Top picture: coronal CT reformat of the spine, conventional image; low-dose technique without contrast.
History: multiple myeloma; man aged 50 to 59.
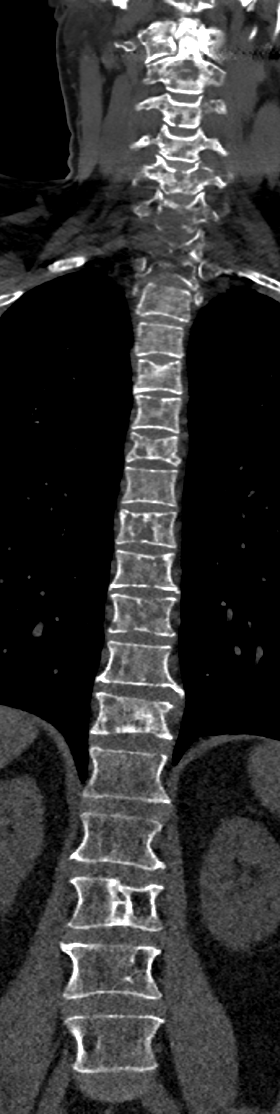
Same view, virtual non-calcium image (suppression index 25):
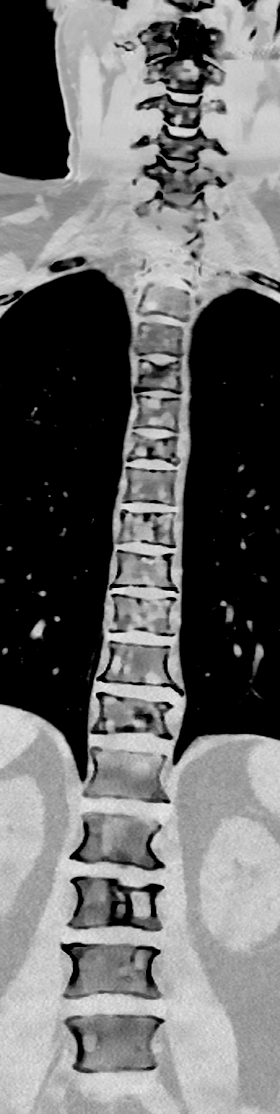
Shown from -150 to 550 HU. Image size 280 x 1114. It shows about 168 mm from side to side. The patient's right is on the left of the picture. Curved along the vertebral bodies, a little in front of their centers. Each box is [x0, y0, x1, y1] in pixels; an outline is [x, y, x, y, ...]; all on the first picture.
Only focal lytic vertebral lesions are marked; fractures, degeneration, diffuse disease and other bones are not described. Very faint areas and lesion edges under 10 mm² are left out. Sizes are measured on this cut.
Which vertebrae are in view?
The image shows C1 to L5.
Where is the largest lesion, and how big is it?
Osteolytic lesion, 71 mm, seen as 4 separate areas, of which the first was measured, outline [197, 202, 201, 202, 199, 213, 203, 216, 191, 219, 198, 225, 181, 226, 186, 233, 195, 235, 180, 244, 168, 245, 170, 253, 176, 248, 191, 249, 188, 258, 177, 261, 192, 267, 191, 278, 179, 273, 146, 277, 141, 295, 135, 300, 138, 286, 135, 283, 126, 285, 132, 281, 125, 277, 135, 270, 134, 277, 142, 278, 153, 270, 154, 264, 146, 268, 146, 258, 139, 256, 134, 264, 115, 265, 114, 252, 128, 245, 128, 237, 149, 224, 149, 218, 163, 208, 197, 211, 193, 207], [156, 278, 190, 289], [146, 303, 155, 309] and [190, 302, 196, 310].
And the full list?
Osteolytic lesion, 4 mm, at [151, 72, 157, 78].
Osteolytic lesion, 14 mm, at [175, 60, 198, 80].
Osteolytic lesion, 6 mm, at [174, 115, 181, 123].
Osteolytic lesion, 8 mm, at [161, 135, 171, 144].
Osteolytic lesion, 6 mm, at [175, 171, 183, 180].
Osteolytic lesion, 15 mm, at [190, 169, 207, 189].
Osteolytic lesion, 71 mm, seen as 4 separate areas, of which the first was measured, outline [197, 202, 201, 202, 199, 213, 203, 216, 191, 219, 198, 225, 181, 226, 186, 233, 195, 235, 180, 244, 168, 245, 170, 253, 176, 248, 191, 249, 188, 258, 177, 261, 192, 267, 191, 278, 179, 273, 146, 277, 141, 295, 135, 300, 138, 286, 135, 283, 126, 285, 132, 281, 125, 277, 135, 270, 134, 277, 142, 278, 153, 270, 154, 264, 146, 268, 146, 258, 139, 256, 134, 264, 115, 265, 114, 252, 128, 245, 128, 237, 149, 224, 149, 218, 163, 208, 197, 211, 193, 207], [156, 278, 190, 289], [146, 303, 155, 309] and [190, 302, 196, 310].
Osteolytic lesion, 7 mm, at [142, 326, 149, 335].
Osteolytic lesion, 12 mm, seen as 2 separate areas, of which the first was measured, [162, 372, 177, 386] and [142, 363, 150, 369].
Osteolytic lesion, 10 mm, at [145, 398, 158, 407].
Osteolytic lesion, 7 mm, at [148, 418, 159, 423].
Osteolytic lesion, 6 mm, at [162, 412, 170, 418].
Osteolytic lesion, 7 mm, at [135, 448, 145, 455].
Osteolytic lesion, 6 mm, at [158, 444, 162, 452].
Osteolytic lesion, 8 mm, at [132, 482, 141, 491].
Osteolytic lesion, 6 mm, at [158, 490, 165, 497].
Osteolytic lesion, 22 mm, outline [127, 514, 133, 517, 140, 516, 142, 521, 142, 523, 138, 524, 140, 528, 145, 527, 148, 521, 152, 523, 150, 527, 152, 530, 152, 540, 135, 538, 137, 534, 132, 529, 132, 522, 125, 522].
Osteolytic lesion, 10 mm, at [158, 513, 171, 527].
Osteolytic lesion, 23 mm, seen as 2 separate areas, of which the first was measured, outline [129, 559, 132, 559, 134, 564, 131, 567, 132, 571, 129, 574, 129, 576, 136, 579, 142, 578, 143, 576, 140, 573, 142, 570, 145, 570, 146, 572, 148, 572, 149, 579, 153, 583, 153, 586, 149, 585, 146, 582, 133, 581, 130, 583, 125, 583, 129, 580, 122, 575, 124, 573, 124, 563, 126, 563] and [142, 558, 165, 576].
Osteolytic lesion, 25 mm, seen as 2 separate areas, of which the first was measured, outline [131, 600, 134, 600, 136, 604, 140, 607, 143, 603, 147, 603, 151, 612, 155, 612, 158, 609, 158, 606, 153, 602, 154, 601, 169, 601, 170, 603, 161, 603, 161, 608, 162, 611, 165, 613, 165, 616, 156, 617, 150, 620, 149, 622, 151, 629, 148, 629, 147, 626, 138, 626, 137, 622, 131, 616, 132, 613, 130, 610, 134, 604] and [120, 607, 126, 614].
Osteolytic lesion, 11 mm, at [111, 656, 121, 673].
Osteolytic lesion, 10 mm, seen as 2 separate areas, of which the first was measured, [146, 673, 160, 683] and [124, 666, 129, 675].
Osteolytic lesion, 7 mm, at [104, 721, 114, 729].
Osteolytic lesion, 6 mm, at [105, 698, 115, 705].
Osteolytic lesion, 8 mm, at [131, 720, 144, 726].
Osteolytic lesion, 12 mm, seen as 2 separate areas, of which the first was measured, [102, 822, 112, 840] and [103, 843, 111, 854].
Osteolytic lesion, 17 mm, seen as 2 separate areas, of which the first was measured, [132, 892, 150, 917] and [116, 905, 124, 917].
Osteolytic lesion, 12 mm, at [135, 950, 145, 968].
Osteolytic lesion, 13 mm, at [83, 1030, 97, 1051].